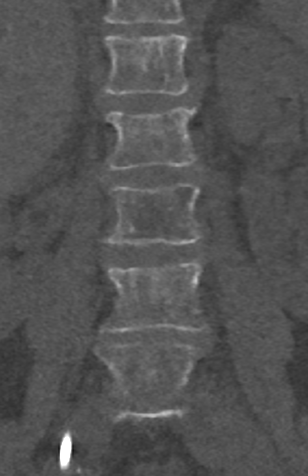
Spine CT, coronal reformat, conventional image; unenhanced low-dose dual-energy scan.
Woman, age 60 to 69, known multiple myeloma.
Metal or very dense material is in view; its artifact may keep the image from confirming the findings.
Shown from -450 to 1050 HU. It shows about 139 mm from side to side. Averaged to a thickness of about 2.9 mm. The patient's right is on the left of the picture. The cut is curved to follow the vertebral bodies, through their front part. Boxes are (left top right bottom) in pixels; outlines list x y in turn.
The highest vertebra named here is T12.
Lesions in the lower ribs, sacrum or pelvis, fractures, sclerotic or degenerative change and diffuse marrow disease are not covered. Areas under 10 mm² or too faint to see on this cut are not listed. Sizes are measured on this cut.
Vertebrae in view: T12 to L5.
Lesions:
8 x 5 mm focal osteolytic lesion, at (158 7 175 17). Focal osteolytic lesion, 8 x 3 mm, at (115 45 131 51). Focal osteolytic lesion, 12 x 8 mm, seen as 2 separate areas, of which the first was measured, (146 62 164 84) and (165 46 177 65); mean about 60 HU. Focal osteolytic lesion, 6 x 3 mm, at (150 139 162 145). Focal osteolytic lesion, 35 x 23 mm, outline (180 187 190 187 193 192 185 205 186 213 180 215 175 222 180 229 187 230 191 238 181 238 174 234 131 236 138 231 126 219 124 204 133 204 138 198 157 193 170 201 176 196 175 190); mean about 30 HU.
In all, five focal osteolytic lesions on this image. Largest: 35 x 23 mm.